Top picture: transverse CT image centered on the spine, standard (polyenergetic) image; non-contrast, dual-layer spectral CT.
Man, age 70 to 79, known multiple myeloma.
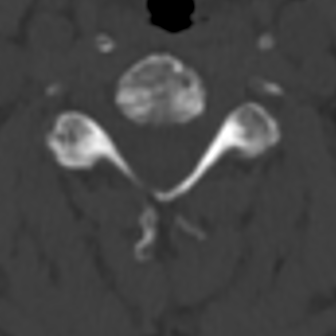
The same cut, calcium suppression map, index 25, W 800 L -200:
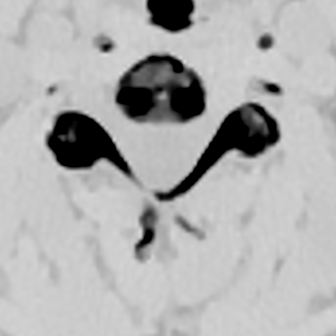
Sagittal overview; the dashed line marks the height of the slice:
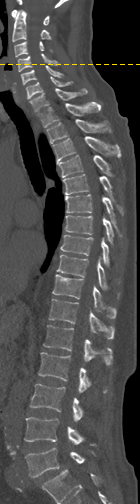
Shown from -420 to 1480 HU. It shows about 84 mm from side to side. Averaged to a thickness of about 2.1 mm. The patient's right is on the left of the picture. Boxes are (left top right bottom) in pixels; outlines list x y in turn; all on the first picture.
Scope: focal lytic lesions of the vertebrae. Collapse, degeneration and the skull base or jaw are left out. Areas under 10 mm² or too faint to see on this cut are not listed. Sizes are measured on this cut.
Levels in the slice: C4 and C5.
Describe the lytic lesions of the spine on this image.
No lytic lesion is recorded on this cut.